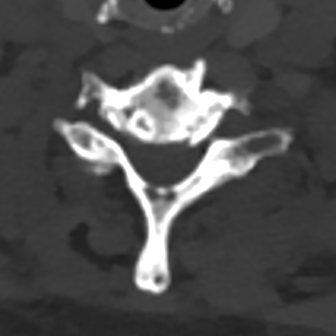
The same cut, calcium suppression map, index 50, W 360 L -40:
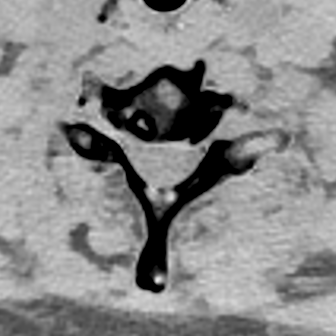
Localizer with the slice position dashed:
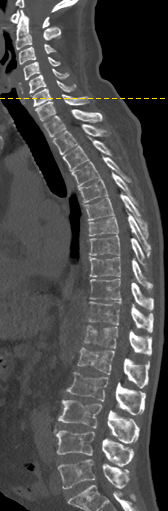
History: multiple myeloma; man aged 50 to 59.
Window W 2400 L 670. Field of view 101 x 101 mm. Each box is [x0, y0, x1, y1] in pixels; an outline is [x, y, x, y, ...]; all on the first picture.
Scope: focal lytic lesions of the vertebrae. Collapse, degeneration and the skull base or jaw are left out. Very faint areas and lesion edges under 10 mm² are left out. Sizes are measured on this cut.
First image: spine CT, axial close-up, monoenergetic 40 keV image; low-dose, no contrast.
Levels in the slice: C6 and C7.
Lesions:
8 x 6 mm focal osteolytic lesion, at [156, 81, 176, 107].
Summary: one focal osteolytic lesion.